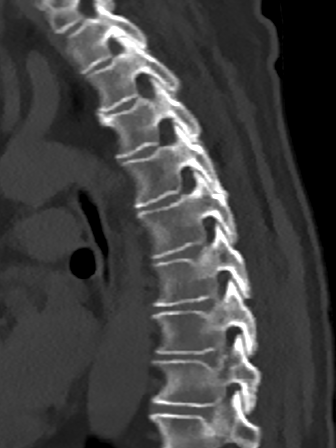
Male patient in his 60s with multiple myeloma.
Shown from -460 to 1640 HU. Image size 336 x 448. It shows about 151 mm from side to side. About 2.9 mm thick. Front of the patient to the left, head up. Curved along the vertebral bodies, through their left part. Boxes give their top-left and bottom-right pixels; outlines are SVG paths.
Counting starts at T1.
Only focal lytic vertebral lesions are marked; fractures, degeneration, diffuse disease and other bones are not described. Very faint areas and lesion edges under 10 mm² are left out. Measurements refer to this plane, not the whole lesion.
Sagittal CT reformat of the spine, monoenergetic 40 keV image; unenhanced low-dose dual-energy scan.
Levels shown: T1 to T10.
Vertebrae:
T1: x1=45 y1=0 x2=113 y2=32; T2: x1=67 y1=3 x2=146 y2=72; T3: x1=89 y1=38 x2=178 y2=115; T4: x1=101 y1=80 x2=199 y2=157; T5: x1=123 y1=126 x2=225 y2=207; T6: x1=138 y1=173 x2=236 y2=257; T7: x1=155 y1=227 x2=249 y2=305; T8: x1=153 y1=281 x2=257 y2=354; T9: x1=153 y1=336 x2=259 y2=411; T10: x1=151 y1=392 x2=259 y2=447
Lesions:
Focal osteolytic lesion, 6 x 4 mm, at x1=54 y1=17 x2=66 y2=27.